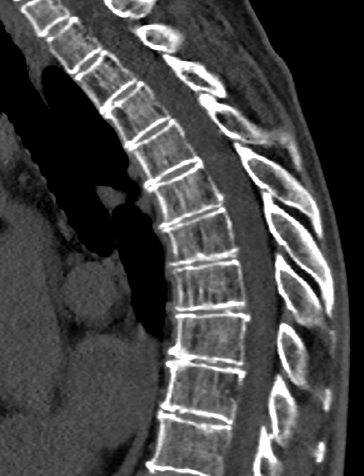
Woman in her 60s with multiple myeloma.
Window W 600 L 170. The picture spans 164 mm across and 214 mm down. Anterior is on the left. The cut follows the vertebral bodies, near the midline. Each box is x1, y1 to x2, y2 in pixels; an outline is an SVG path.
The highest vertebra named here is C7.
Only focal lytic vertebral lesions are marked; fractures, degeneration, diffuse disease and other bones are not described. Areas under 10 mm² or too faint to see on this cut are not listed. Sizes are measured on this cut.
Sagittal reconstruction of a spine CT, conventional reconstruction; unenhanced low-dose dual-energy scan.
Vertebrae in view: C7 to T10.
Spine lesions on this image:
15 by 6 mm focal osteolytic lesion, in 2 parts (size of the first), x1=86 y1=75 x2=109 y2=102 and x1=104 y1=56 x2=125 y2=80. Focal osteolytic lesion, 15 by 5 mm, at x1=116 y1=108 x2=133 y2=138. 10 by 3 mm focal osteolytic lesion, at x1=189 y1=74 x2=208 y2=85. Focal osteolytic lesion, 14 by 4 mm, at x1=143 y1=146 x2=159 y2=175. 10 by 4 mm focal osteolytic lesion, at x1=193 y1=227 x2=203 y2=249. 15 by 7 mm focal osteolytic lesion, outline M217 219H224L227 235L231 242L228 249H225L221 243L222 240L211 229L217 225Z. 14 by 8 mm focal osteolytic lesion, at x1=182 y1=276 x2=198 y2=305. 8 by 6 mm focal osteolytic lesion, at x1=226 y1=266 x2=238 y2=280. 12 by 7 mm focal osteolytic lesion, at x1=190 y1=323 x2=209 y2=349. Focal osteolytic lesion, 5 by 3 mm, at x1=218 y1=374 x2=224 y2=384.
Total: ten focal osteolytic lesions.